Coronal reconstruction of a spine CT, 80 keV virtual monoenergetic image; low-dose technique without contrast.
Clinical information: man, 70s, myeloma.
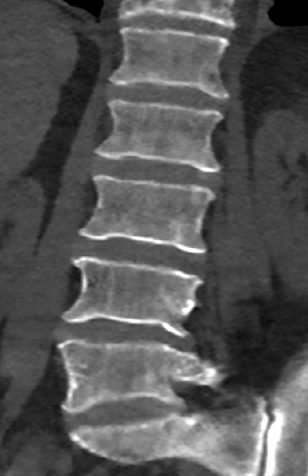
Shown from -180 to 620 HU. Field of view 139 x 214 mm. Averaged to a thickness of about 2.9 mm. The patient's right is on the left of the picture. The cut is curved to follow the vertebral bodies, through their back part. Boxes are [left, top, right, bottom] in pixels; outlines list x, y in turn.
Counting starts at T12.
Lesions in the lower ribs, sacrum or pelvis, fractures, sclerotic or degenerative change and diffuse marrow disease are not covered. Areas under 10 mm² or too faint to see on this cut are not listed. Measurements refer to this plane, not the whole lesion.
Vertebrae in view: T12 to L5.
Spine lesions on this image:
Partly shown lytic lesion, at [211, 0, 223, 8]. 11 x 6 mm lytic lesion, at [103, 197, 126, 212].
In all, two lytic lesions on this image.